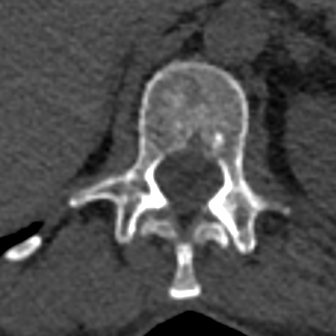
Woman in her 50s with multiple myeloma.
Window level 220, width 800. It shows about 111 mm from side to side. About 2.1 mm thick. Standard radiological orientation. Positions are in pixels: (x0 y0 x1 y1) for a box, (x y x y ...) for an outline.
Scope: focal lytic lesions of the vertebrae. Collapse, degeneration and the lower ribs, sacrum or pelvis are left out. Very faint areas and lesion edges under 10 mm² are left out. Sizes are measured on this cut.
Spine CT, axial close-up, standard (polyenergetic) image; low-dose, no contrast.
Region: thoracic and lumbar spine.
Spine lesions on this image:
- Focal lytic lesion, 9 by 4 mm, at (189 78 200 105).